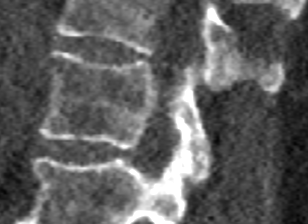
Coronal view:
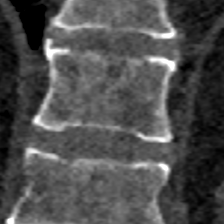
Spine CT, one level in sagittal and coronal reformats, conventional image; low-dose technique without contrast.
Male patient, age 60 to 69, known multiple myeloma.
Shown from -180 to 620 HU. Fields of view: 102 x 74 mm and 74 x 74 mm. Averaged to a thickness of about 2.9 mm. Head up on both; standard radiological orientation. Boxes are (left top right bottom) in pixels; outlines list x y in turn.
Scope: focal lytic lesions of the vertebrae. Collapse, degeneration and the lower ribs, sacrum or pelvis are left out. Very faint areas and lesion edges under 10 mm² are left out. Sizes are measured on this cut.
The pictures show the thoracic and lumbar spine.
Centered on T12. Also in view: T10, T11 and L1.
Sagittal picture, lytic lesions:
- Focal lytic lesion, 13 x 10 mm, seen as 2 separate areas, of which the first was measured, (66 104 103 133) and (64 83 81 93).
- Focal lytic lesion, partly visible, at (75 211 102 223).
- Focal lytic lesion, 8 x 6 mm, at (92 184 112 206).
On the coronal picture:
- Focal lytic lesion, 19 x 12 mm, at (116 84 153 134).
- Focal lytic lesion, 5 x 3 mm, at (21 201 31 213).
- Focal lytic lesion, 6 x 4 mm, at (35 174 47 193).
- Focal lytic lesion, partly visible, at (128 213 147 223).